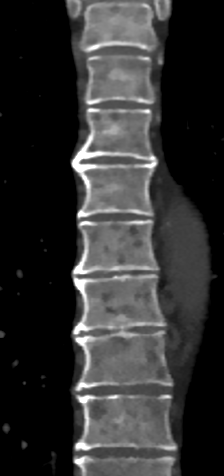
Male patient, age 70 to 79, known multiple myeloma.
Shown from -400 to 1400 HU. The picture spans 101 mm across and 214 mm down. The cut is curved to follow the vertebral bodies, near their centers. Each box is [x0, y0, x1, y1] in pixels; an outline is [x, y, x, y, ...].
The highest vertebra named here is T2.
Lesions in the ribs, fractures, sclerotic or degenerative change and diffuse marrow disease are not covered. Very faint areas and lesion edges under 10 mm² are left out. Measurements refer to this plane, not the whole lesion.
Spine CT, coronal reformat, monoenergetic 40 keV image; unenhanced low-dose dual-energy scan.
The image shows T2 to T10.
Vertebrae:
T2: [80, 3, 157, 51]
T3: [84, 56, 155, 103]
T4: [74, 109, 155, 161]
T5: [74, 163, 155, 215]
T6: [74, 220, 157, 273]
T7: [74, 274, 165, 331]
T8: [76, 332, 172, 388]
T9: [76, 395, 176, 449]
T10: [76, 457, 174, 475]
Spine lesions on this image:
5 by 4 mm focal lytic lesion, at [127, 226, 137, 235].
6 by 5 mm focal lytic lesion, at [123, 305, 133, 316].